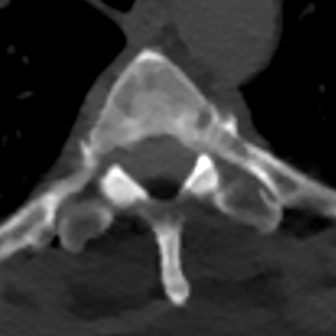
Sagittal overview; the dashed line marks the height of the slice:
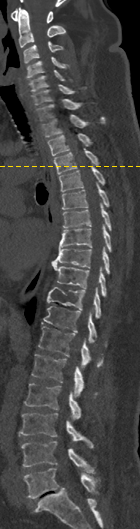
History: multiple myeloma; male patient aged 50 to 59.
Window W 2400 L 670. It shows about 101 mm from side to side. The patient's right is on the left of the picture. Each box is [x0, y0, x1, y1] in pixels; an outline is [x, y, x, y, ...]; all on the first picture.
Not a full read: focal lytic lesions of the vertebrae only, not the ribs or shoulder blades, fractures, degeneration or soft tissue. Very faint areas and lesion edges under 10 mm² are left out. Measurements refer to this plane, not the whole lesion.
Top picture: axial CT of the spine, zoomed in, monoenergetic 40 keV image; unenhanced low-dose dual-energy scan.
The slice cuts parts of T3 and T4.
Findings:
6 by 4 mm lytic lesion, at [143, 73, 155, 91].
5 by 4 mm lytic lesion, at [198, 111, 210, 127].